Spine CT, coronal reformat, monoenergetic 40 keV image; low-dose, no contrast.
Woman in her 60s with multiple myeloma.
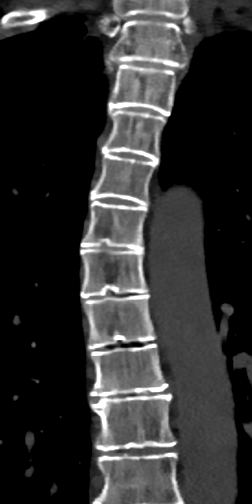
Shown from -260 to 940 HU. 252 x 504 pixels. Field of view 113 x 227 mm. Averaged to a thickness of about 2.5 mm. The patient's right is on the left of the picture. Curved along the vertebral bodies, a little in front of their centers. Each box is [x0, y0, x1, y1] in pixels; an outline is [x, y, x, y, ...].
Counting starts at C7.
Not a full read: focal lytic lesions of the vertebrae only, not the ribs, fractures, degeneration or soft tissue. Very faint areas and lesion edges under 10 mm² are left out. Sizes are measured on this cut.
The image shows C7 to T10.
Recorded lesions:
8 x 4 mm focal lytic lesion, at [117, 44, 134, 54].
7 x 5 mm focal lytic lesion, at [170, 43, 181, 56].
8 x 5 mm focal lytic lesion, at [95, 226, 110, 237].
11 x 8 mm focal lytic lesion, at [103, 261, 120, 282].
11 x 5 mm focal lytic lesion, at [147, 418, 158, 439].
6 x 4 mm focal lytic lesion, at [161, 460, 170, 472].